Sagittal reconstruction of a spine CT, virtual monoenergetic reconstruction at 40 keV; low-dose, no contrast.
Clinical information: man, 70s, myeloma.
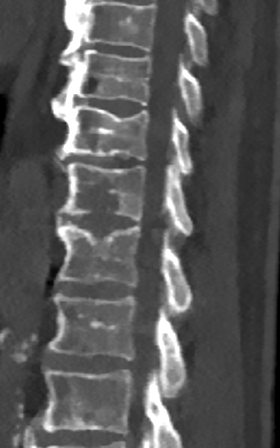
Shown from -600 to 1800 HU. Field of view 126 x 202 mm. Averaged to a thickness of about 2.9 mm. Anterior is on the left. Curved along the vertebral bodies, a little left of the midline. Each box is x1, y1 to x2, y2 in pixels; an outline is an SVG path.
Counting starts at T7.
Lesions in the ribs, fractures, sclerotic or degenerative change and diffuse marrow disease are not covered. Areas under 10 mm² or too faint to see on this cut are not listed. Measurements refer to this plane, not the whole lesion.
Vertebrae in view: T7 to L3.
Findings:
16 x 7 mm focal lytic lesion, outline M96 60H98L104 71L92 75L97 81L96 88L91 93H85L84 87L88 83L89 70Z.
18 x 8 mm focal lytic lesion, at x1=80 y1=110 x2=97 y2=149.
25 x 17 mm focal lytic lesion, at x1=76 y1=169 x2=118 y2=210.
8 x 5 mm focal lytic lesion, at x1=60 y1=336 x2=77 y2=348.
5 x 2 mm focal lytic lesion, at x1=65 y1=314 x2=75 y2=319.
10 x 7 mm focal lytic lesion, at x1=54 y1=377 x2=70 y2=399.